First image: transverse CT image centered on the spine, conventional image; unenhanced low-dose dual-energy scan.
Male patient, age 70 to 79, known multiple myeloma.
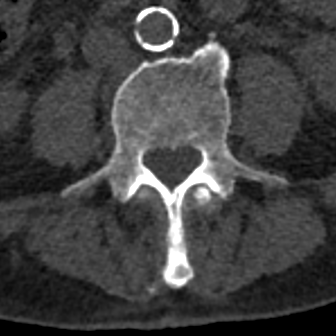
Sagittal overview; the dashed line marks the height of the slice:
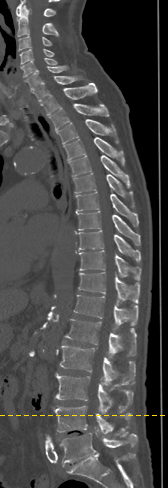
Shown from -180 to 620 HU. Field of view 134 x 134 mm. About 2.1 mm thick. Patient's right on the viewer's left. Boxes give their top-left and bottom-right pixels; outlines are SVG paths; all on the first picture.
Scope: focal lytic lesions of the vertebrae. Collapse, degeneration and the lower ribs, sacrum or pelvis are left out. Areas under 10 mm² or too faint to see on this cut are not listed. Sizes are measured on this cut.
Levels in the slice: L3 and L4.
Vertebra: x1=64 y1=43 x2=284 y2=287.
Lesions:
No lytic lesion was outlined on this cut.